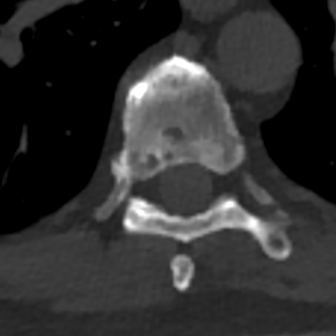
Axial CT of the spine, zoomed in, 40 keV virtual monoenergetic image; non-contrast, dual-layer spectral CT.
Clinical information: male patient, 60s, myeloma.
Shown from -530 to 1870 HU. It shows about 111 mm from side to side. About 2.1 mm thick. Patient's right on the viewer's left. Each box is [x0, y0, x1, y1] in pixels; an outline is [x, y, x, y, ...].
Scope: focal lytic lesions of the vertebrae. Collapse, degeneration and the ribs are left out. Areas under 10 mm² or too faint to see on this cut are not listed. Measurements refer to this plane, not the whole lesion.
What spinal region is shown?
The slice lies in the thoracic spine.
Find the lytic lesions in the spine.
Lytic lesion, 5 mm, at [144, 154, 158, 168].
Lytic lesion, 6 mm, at [166, 127, 184, 141].